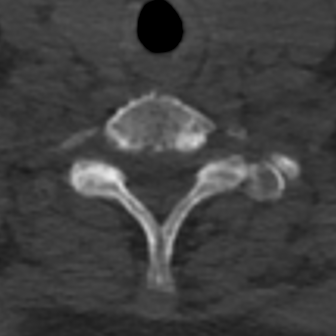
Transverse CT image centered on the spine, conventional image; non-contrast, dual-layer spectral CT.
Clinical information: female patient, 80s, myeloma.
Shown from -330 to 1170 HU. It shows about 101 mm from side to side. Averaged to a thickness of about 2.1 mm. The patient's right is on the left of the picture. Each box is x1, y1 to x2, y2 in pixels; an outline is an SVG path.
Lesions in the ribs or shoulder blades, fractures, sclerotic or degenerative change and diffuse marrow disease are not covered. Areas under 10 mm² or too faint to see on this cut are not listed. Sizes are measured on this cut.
The slice lies in the cervical and thoracic spine.
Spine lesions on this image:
No lytic lesion was outlined on this cut.